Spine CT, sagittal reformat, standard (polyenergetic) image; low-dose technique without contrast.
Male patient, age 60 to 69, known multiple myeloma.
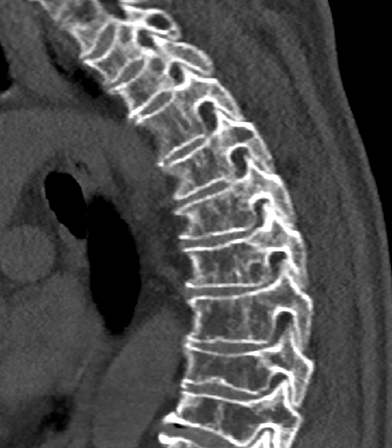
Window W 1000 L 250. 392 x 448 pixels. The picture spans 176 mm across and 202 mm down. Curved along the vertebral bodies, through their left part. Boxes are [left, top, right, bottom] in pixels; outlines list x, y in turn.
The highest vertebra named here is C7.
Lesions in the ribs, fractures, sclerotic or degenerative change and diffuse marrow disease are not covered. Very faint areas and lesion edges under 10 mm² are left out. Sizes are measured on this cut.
Levels shown: C7 to T11.
Lesions:
Partly shown focal osteolytic lesion, at [74, 0, 93, 21].
12 by 7 mm focal osteolytic lesion, at [98, 53, 123, 73].
9 by 5 mm focal osteolytic lesion, at [150, 15, 168, 28].
11 by 7 mm focal osteolytic lesion, in 2 parts (size of the first), [131, 80, 147, 104] and [152, 57, 162, 70].
16 by 7 mm focal osteolytic lesion, outline [162, 115, 169, 116, 175, 123, 178, 133, 182, 135, 179, 145, 172, 145, 170, 143, 170, 128, 161, 121].
18 by 12 mm focal osteolytic lesion, outline [204, 148, 210, 149, 215, 158, 223, 160, 216, 163, 217, 168, 214, 175, 198, 185, 191, 175, 192, 166, 190, 161, 192, 160, 199, 170, 202, 171, 207, 165].
13 by 7 mm focal osteolytic lesion, in 2 parts (size of the first), [200, 206, 219, 230] and [214, 200, 225, 214].
7 by 6 mm focal osteolytic lesion, at [233, 214, 247, 226].
26 by 16 mm focal osteolytic lesion, in 2 parts (size of the first), outline [236, 244, 246, 244, 255, 249, 258, 253, 248, 251, 246, 253, 233, 254, 233, 264, 230, 266, 229, 273, 223, 277, 223, 282, 218, 281, 220, 265, 217, 262, 213, 262, 212, 270, 205, 273, 205, 266, 202, 262, 200, 252, 231, 250] and [250, 264, 262, 280].
23 by 16 mm focal osteolytic lesion, in 2 parts (size of the first), [200, 302, 240, 338] and [250, 302, 269, 329].
34 by 14 mm focal osteolytic lesion, outline [196, 353, 206, 354, 214, 359, 218, 358, 224, 365, 238, 358, 245, 360, 252, 357, 256, 361, 257, 371, 266, 370, 264, 383, 257, 388, 250, 388, 248, 386, 248, 372, 244, 368, 240, 374, 234, 375, 232, 381, 216, 374, 201, 375, 194, 369, 196, 364, 194, 355].
18 by 15 mm focal osteolytic lesion, in 2 parts (size of the first), [220, 404, 259, 438] and [183, 398, 217, 422].